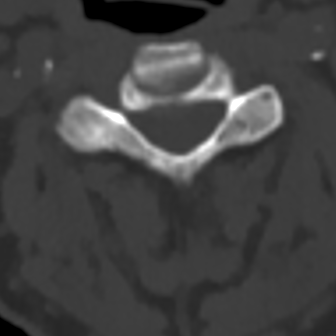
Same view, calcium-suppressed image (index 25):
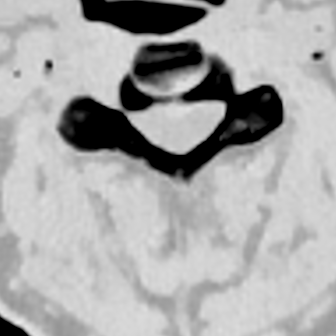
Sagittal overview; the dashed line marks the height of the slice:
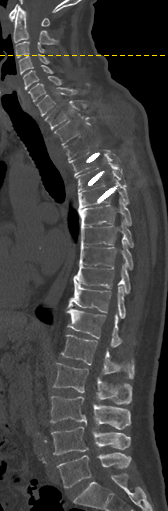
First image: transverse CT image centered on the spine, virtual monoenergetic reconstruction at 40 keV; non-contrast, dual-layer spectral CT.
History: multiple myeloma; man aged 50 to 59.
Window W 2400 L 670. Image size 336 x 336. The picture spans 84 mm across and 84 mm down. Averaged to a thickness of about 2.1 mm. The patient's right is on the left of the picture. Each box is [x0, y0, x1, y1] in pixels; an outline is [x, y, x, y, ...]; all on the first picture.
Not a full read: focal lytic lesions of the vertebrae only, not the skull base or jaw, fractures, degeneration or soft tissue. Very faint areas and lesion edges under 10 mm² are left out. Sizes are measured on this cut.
Levels in the slice: C3 and C4.
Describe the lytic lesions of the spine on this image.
No lytic lesion is recorded on this cut.